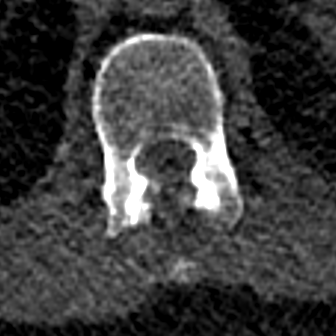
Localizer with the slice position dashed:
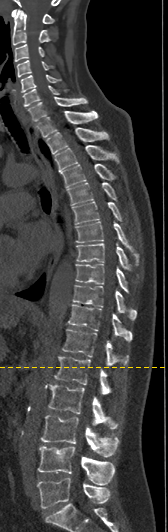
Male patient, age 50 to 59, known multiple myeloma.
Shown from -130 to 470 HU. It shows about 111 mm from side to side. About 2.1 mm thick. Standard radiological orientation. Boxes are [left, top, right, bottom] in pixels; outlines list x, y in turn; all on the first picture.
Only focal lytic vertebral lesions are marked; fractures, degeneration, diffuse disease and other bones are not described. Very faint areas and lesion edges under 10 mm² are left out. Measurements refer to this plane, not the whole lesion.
Top picture: axial CT slice, enlarged on the vertebra, conventional image; unenhanced low-dose dual-energy scan.
Levels in the slice: T12 and L1.
Spine lesions on this image:
No focal lytic lesion is marked on this image.